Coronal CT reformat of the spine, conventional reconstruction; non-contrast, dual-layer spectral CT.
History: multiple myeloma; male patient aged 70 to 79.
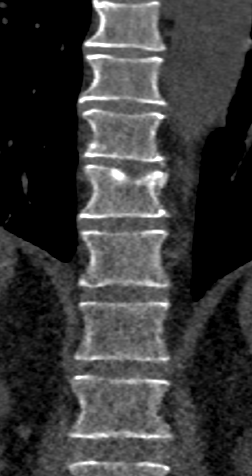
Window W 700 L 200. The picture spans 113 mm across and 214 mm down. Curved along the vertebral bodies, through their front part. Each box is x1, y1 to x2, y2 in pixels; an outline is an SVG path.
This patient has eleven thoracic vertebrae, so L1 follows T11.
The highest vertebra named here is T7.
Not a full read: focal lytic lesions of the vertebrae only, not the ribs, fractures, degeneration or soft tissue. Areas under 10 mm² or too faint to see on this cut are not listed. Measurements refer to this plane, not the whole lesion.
The image shows T7 to L3.
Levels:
T7: x1=85 y1=1 x2=164 y2=50
T8: x1=79 y1=55 x2=163 y2=104
T9: x1=83 y1=109 x2=162 y2=161
T10: x1=80 y1=165 x2=166 y2=217
T11: x1=80 y1=230 x2=168 y2=287
L1: x1=75 y1=302 x2=168 y2=360
L2: x1=68 y1=375 x2=171 y2=437
L3: x1=70 y1=461 x2=168 y2=475
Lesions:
5 by 3 mm lytic lesion, at x1=107 y1=28 x2=114 y2=38.
In all, one lytic lesion on this image.